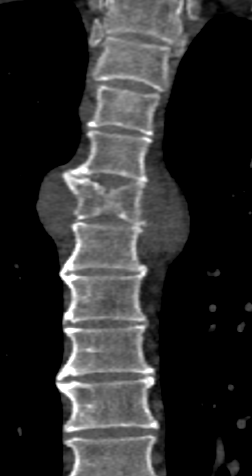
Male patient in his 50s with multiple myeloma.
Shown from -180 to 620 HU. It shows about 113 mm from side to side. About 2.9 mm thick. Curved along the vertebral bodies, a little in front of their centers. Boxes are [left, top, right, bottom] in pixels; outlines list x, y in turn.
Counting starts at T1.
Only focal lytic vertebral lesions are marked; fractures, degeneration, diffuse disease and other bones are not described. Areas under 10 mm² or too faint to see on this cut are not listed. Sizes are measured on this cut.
Coronal reconstruction of a spine CT, conventional image; non-contrast, dual-layer spectral CT.
Levels shown: T1 to T10.
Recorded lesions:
8 x 4 mm lytic lesion, at [158, 4, 169, 20]. 7 x 5 mm lytic lesion, at [151, 70, 162, 83]. Lytic lesion, 6 x 4 mm, at [102, 91, 111, 101]. Lytic lesion, 5 x 4 mm, at [88, 445, 97, 454].
Summary: four lytic lesions.